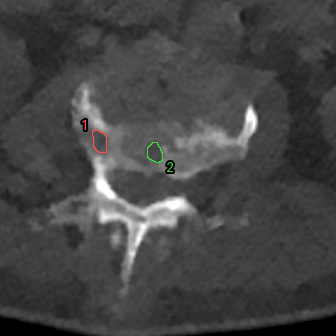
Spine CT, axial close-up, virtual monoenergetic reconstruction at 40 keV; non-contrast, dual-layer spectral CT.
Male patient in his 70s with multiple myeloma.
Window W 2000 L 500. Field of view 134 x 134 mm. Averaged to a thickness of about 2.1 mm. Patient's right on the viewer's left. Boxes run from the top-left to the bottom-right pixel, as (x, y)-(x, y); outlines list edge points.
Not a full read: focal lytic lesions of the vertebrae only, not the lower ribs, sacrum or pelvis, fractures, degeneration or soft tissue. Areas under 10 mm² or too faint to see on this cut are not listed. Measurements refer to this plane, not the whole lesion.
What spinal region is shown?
The slice lies in the lumbar spine.
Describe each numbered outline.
1. 9 x 5 mm osteolytic lesion, at (93, 131)-(105, 151).
2. 8 x 5 mm osteolytic lesion, at (148, 143)-(161, 161).